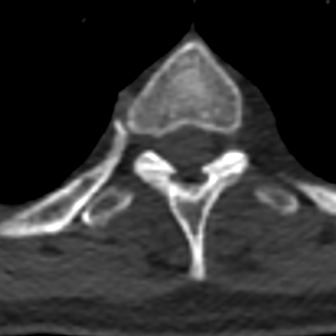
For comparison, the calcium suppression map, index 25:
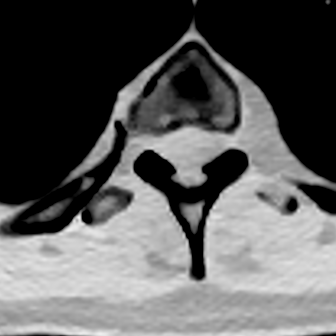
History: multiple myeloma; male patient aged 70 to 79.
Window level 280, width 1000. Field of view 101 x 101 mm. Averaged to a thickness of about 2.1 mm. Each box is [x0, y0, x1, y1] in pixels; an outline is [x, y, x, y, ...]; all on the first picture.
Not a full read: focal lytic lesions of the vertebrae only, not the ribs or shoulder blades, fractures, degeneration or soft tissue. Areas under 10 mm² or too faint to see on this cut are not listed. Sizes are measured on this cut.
First image: axial CT slice, enlarged on the vertebra, conventional reconstruction; low-dose, no contrast.
The slice lies in the thoracic spine.
The vertebra's cross-section is at [128, 43, 247, 280].
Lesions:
No lytic lesion was outlined on this cut.